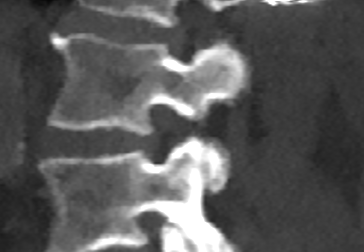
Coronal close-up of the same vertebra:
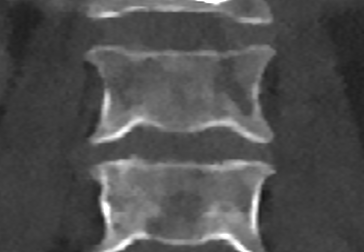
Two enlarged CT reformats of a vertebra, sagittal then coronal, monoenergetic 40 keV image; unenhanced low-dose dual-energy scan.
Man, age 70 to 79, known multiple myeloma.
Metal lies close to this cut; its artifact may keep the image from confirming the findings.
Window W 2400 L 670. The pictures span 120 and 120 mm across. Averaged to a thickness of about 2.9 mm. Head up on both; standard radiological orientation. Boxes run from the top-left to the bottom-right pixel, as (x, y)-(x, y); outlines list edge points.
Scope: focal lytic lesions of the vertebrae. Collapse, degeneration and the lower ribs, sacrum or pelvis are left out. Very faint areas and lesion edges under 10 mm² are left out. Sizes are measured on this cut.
Lumbar spine.
Centered on L3. Also in view: L2, L4 and L5.
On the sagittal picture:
- Osteolytic lesion, 11 x 8 mm, at (108, 77)-(140, 101).
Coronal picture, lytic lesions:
Osteolytic lesion, 13 x 6 mm, seen as 2 separate areas, of which the first was measured, (229, 82)-(251, 114) and (220, 58)-(233, 74).